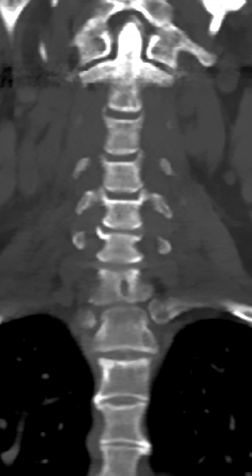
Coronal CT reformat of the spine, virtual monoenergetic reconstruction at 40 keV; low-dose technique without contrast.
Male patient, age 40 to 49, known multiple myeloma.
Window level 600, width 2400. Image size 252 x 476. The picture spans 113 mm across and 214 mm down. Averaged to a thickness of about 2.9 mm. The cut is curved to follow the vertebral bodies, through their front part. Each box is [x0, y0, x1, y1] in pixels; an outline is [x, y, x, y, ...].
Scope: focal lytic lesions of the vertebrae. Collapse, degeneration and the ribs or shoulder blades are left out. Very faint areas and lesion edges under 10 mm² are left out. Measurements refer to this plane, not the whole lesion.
Vertebrae in view: C1 to T4.
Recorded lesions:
7 x 3 mm focal osteolytic lesion, at [121, 280, 127, 294].
Summary: one focal osteolytic lesion.